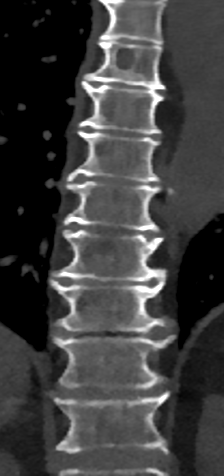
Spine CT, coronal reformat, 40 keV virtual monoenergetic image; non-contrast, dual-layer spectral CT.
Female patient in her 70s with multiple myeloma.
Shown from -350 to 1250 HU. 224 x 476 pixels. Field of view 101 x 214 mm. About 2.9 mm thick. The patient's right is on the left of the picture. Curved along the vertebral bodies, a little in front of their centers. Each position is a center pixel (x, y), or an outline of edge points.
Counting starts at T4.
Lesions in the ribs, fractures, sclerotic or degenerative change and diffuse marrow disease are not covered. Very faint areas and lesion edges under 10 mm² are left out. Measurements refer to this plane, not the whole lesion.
Vertebrae in view: T4 to L1.
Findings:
18 x 10 mm osteolytic lesion, outline (120, 48) (131, 49) (132, 55) (136, 59) (141, 59) (143, 55) (147, 55) (147, 62) (150, 67) (149, 72) (144, 74) (136, 69) (134, 64) (129, 68) (119, 67) (116, 63) (116, 54). Osteolytic lesion, 8 x 4 mm, at center (109, 111). 9 x 6 mm osteolytic lesion, at center (104, 148). 16 x 7 mm osteolytic lesion, outline (93, 244) (111, 244) (114, 245) (116, 250) (110, 251) (108, 254) (93, 253) (91, 256) (94, 260) (90, 262) (82, 261) (84, 249). 4 x 3 mm osteolytic lesion, at center (101, 422).
Summary: five osteolytic lesions.